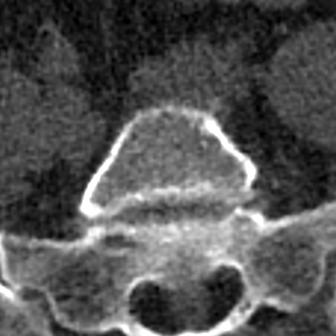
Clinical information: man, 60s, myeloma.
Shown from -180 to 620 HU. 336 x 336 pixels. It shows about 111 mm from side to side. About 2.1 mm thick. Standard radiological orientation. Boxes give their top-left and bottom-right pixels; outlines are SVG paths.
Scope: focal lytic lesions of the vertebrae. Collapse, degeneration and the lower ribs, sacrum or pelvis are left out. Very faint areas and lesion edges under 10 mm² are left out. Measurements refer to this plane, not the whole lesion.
Transverse CT image centered on the spine, conventional reconstruction; low-dose, no contrast.
Region: lumbar spine.
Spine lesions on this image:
No lytic lesion was outlined on this cut.